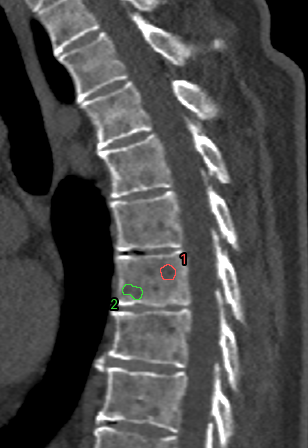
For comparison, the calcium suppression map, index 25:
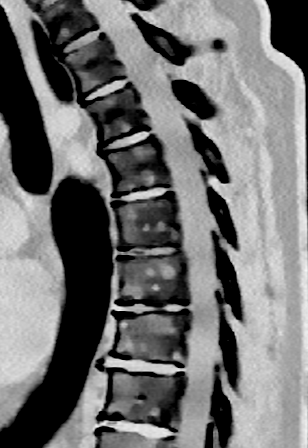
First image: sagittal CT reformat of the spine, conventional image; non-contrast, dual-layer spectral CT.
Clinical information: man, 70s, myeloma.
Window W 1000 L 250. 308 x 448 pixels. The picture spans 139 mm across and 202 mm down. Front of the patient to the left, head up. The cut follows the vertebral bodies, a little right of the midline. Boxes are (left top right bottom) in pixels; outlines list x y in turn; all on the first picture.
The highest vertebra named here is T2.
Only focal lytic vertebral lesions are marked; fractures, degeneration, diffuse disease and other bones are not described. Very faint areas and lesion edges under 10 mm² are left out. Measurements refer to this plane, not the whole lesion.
Levels shown: T2 to T10.
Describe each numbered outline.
1. Osteolytic lesion, 7 mm, at (161 265 174 278).
2. Osteolytic lesion, 8 mm, at (123 285 141 298).